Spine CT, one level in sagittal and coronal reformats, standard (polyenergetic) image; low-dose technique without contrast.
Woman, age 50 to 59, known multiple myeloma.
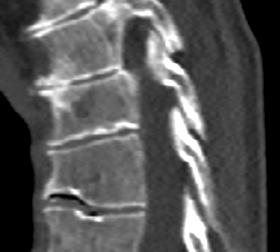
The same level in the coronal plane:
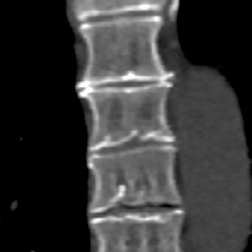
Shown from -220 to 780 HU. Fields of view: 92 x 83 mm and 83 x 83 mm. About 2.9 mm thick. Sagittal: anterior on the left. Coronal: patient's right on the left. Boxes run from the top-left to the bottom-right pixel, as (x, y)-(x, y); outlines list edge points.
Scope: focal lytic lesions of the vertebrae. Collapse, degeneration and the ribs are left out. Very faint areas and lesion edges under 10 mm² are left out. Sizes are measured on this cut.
Thoracic spine.
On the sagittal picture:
| Finding | Size | Location |
|---|---|---|
| lytic lesion | 10 x 6 mm | (74, 91)-(94, 117) |
| lytic lesion | 10 x 5 mm | (71, 170)-(100, 184) |
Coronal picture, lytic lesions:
| Finding | Size | Location |
|---|---|---|
| lytic lesion | 8 x 4 mm | (131, 44)-(142, 66) |
| lytic lesion | 10 x 4 mm | (108, 100)-(121, 130) |
| lytic lesion | 8 x 5 mm | (137, 98)-(153, 119) |
| lytic lesion | 4 x 3 mm | (116, 170)-(124, 183) |
| lytic lesion | partly shown | (125, 226)-(139, 251) |
| lytic lesion | 9 x 3 mm | (149, 224)-(158, 250) |
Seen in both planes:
The lesion at (74, 91)-(94, 117) (sagittal) is the one at (137, 98)-(153, 119) (coronal): 7 mm front to back, 5 mm side to side, 9 mm tall.